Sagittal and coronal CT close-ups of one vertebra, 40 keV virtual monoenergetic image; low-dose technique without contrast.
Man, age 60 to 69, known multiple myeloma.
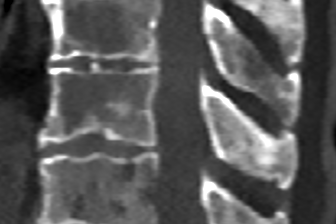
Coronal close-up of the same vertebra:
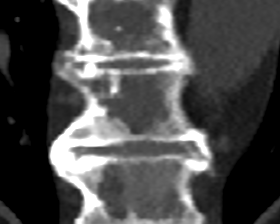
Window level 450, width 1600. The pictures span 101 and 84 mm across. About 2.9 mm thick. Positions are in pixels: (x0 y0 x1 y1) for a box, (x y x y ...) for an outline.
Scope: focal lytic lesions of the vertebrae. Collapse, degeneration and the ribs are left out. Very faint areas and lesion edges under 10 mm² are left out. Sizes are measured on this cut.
The pictures show the thoracic spine.
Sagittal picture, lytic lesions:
- Osteolytic lesion, partly visible, at (67 0 130 51).
- Osteolytic lesion, 24 x 17 mm, at (60 74 127 132).
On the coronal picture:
Osteolytic lesion, partly visible, at (88 0 155 49).
Osteolytic lesion, 21 x 18 mm, at (101 74 168 134).
Osteolytic lesion, 6 x 4 mm, at (107 176 122 192).
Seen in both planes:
Sagittal (60 74 127 132) matches coronal (101 74 168 134); AP 20 mm, transverse 20 mm, craniocaudal 18 mm.